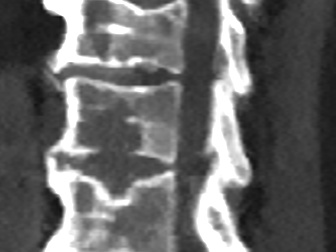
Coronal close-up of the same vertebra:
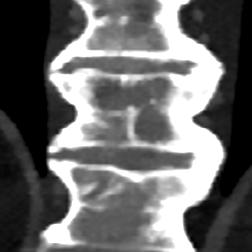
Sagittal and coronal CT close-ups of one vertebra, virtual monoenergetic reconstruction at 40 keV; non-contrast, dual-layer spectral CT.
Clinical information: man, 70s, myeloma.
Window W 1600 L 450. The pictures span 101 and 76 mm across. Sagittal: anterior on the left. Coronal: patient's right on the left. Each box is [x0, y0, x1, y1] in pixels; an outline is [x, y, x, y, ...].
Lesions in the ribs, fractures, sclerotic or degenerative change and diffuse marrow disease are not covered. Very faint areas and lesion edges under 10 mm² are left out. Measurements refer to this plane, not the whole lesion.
The pictures show the thoracic spine.
Centered on T11. Also in view: T10 and T12.
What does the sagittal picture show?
- Focal lytic lesion, partly visible, at [86, 0, 109, 56].
- Focal lytic lesion, 25 x 17 mm, at [77, 86, 140, 150].
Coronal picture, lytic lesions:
Focal lytic lesion, partly visible, at [124, 0, 159, 33].
Focal lytic lesion, 26 x 19 mm, at [95, 78, 169, 141].
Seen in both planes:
The lesion at [77, 86, 140, 150] (sagittal) is the one at [95, 78, 169, 141] (coronal): 19 mm front to back, 22 mm side to side, 19 mm tall.